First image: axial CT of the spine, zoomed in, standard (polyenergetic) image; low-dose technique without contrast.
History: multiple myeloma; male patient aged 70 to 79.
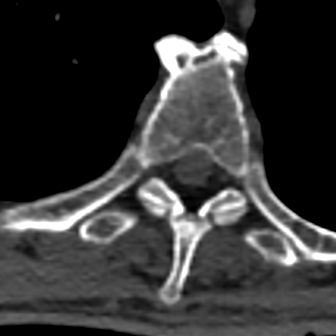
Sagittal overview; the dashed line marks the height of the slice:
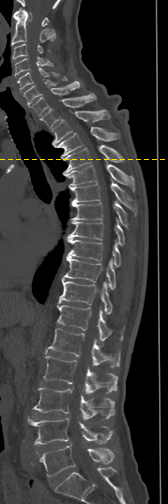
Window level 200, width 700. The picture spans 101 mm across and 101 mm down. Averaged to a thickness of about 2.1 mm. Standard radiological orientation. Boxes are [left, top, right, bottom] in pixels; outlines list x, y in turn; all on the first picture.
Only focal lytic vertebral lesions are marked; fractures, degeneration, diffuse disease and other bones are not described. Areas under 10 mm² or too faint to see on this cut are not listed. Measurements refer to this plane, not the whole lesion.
Levels in the slice: T4 and T5.
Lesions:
No focal lytic lesion is marked on this image.